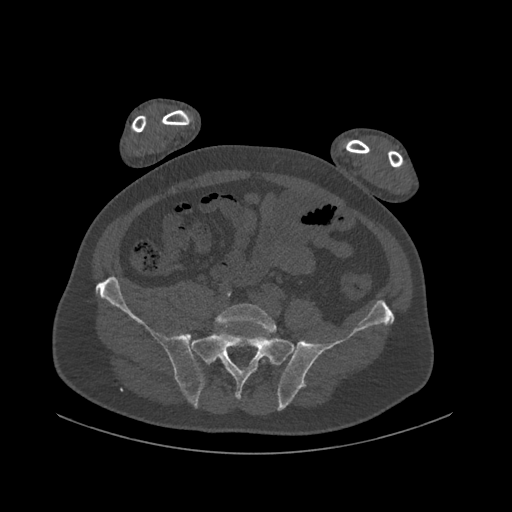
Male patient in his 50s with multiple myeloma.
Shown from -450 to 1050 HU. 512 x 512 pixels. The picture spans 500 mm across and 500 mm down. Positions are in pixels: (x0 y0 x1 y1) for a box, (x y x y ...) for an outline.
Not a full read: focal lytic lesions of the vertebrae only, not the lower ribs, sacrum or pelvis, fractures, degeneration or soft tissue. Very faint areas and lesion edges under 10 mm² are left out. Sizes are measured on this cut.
CT, axial slice, full field of view, conventional reconstruction; unenhanced low-dose dual-energy scan.
The slice lies in the lumbar spine.
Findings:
No focal lytic lesion is marked on this image.